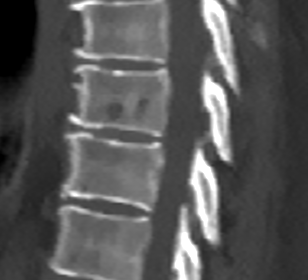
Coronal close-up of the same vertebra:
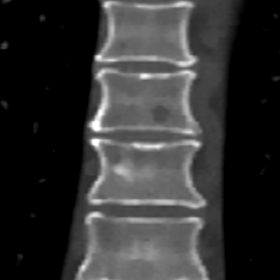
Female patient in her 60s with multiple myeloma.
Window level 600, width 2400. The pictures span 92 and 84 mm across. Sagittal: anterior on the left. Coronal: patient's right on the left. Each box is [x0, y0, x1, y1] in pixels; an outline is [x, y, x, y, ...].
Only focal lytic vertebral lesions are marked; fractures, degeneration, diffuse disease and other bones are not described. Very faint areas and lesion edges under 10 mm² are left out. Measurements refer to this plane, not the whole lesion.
Spine CT, one level in sagittal and coronal reformats, monoenergetic 40 keV image; non-contrast, dual-layer spectral CT.
Region: thoracic spine.
Centered on T8. Also in view: T7, T9 and T10.
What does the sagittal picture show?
6 by 5 mm focal lytic lesion, at [106, 103, 122, 119].
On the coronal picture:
- 6 by 5 mm focal lytic lesion, at [153, 106, 171, 122].
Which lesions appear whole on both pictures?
Sagittal [106, 103, 122, 119] matches coronal [153, 106, 171, 122]; AP 5 mm, transverse 6 mm, craniocaudal 5 mm.